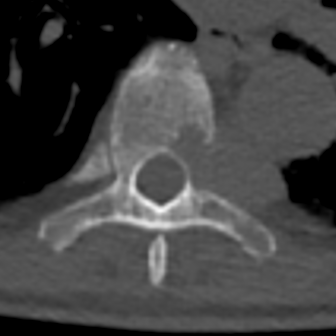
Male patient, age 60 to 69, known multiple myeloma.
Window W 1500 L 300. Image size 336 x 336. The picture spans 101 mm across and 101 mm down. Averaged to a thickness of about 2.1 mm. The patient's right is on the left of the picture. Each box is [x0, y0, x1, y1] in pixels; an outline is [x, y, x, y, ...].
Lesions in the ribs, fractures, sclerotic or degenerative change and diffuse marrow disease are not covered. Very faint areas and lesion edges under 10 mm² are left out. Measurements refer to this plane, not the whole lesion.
Axial CT of the spine, zoomed in, standard (polyenergetic) image; low-dose technique without contrast.
Thoracic spine.
The vertebra's cross-section is at [41, 51, 274, 256].
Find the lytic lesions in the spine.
16 by 10 mm lytic lesion, outline [191, 124, 199, 128, 205, 139, 205, 149, 194, 178, 189, 165, 171, 147, 171, 144, 179, 139, 181, 130].
Total: one lytic lesion.